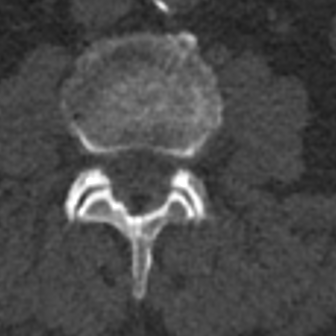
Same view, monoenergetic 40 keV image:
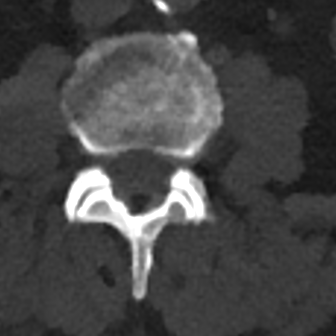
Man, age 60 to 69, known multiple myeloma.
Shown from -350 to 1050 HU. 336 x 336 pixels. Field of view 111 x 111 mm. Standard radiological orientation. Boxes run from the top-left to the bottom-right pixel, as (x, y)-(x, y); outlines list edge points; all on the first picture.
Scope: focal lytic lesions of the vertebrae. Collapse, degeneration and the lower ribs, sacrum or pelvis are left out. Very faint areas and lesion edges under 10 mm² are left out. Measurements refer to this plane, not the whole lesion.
Top picture: spine CT, axial close-up, conventional image; low-dose technique without contrast.
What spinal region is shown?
Region: lumbar spine.
Levels in the slice: L3 and L4.
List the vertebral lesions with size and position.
No lytic lesion was outlined on this cut.